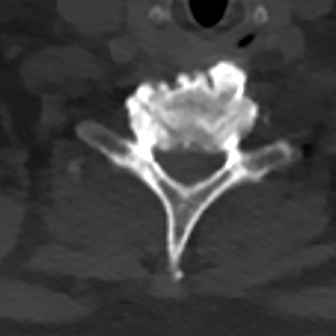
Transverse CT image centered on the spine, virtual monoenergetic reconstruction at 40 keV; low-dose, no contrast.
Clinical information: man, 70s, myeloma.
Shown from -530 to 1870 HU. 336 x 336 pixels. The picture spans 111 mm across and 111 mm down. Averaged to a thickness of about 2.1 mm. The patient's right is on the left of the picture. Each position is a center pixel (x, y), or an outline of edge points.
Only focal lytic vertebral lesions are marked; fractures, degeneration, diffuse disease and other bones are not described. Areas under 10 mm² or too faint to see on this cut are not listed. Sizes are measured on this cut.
Region: cervical spine.
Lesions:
No focal lytic lesion is marked on this image.